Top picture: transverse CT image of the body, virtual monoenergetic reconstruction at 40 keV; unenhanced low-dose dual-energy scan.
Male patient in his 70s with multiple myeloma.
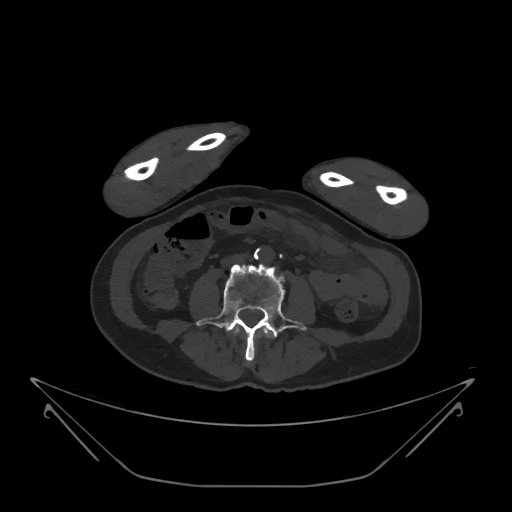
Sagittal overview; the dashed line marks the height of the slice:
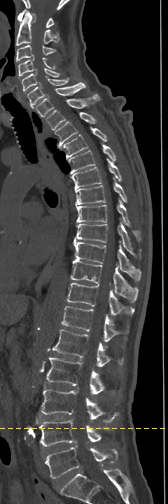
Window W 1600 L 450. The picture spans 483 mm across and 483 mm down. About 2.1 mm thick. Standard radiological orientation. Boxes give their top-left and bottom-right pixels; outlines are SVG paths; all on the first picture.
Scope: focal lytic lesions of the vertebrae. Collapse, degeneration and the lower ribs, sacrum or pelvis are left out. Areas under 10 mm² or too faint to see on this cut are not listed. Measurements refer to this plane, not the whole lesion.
The slice passes through L4.
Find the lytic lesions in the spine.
No focal lytic lesion is marked on this image.